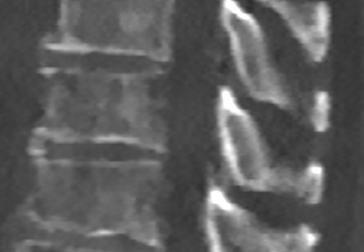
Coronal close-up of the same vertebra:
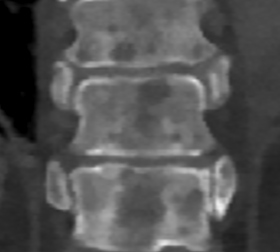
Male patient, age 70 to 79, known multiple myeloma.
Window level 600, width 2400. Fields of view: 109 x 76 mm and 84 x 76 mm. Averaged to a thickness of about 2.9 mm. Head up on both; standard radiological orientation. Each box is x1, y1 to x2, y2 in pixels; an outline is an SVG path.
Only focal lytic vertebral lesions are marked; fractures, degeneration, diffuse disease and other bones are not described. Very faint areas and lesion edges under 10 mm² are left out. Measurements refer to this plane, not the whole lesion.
Two enlarged CT reformats of a vertebra, sagittal then coronal, virtual monoenergetic reconstruction at 40 keV; low-dose technique without contrast.
The pictures show the thoracic spine.
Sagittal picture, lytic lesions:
| Label | Size on this cut | Position |
|---|---|---|
| focal lytic lesion | 8 by 4 mm | x1=55 y1=73 x2=76 y2=93 |
| focal lytic lesion | 8 by 6 mm | outline M163 75L167 77V95L152 98L146 81Z |
| focal lytic lesion | 5 by 4 mm | x1=74 y1=166 x2=89 y2=179 |
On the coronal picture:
| Label | Size on this cut | Position |
|---|---|---|
| focal lytic lesion | 7 by 5 mm | outline M118 44H133L136 52L129 60H118L113 54Z |
| focal lytic lesion | 10 by 7 mm | outline M148 82L152 85L166 84L169 87V95L162 102L141 107L138 86Z |
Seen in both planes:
Sagittal x1=146 y1=75 x2=167 y2=98 matches coronal x1=138 y1=82 x2=169 y2=107; AP 6 mm, transverse 9 mm, craniocaudal 8 mm.